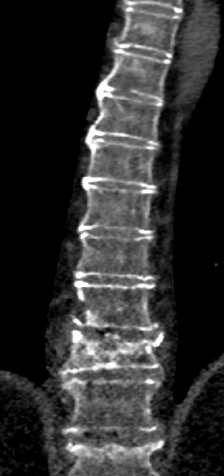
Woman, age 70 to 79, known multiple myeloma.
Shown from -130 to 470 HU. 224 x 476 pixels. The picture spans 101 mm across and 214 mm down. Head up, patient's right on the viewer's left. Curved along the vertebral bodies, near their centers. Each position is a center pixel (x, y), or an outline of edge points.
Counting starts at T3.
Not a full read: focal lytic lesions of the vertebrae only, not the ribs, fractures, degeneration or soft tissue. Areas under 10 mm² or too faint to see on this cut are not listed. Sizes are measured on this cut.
Coronal reconstruction of a spine CT, standard (polyenergetic) image; low-dose, no contrast.
The image shows T3 to L1.
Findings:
- Lytic lesion, 13 x 8 mm, at center (123, 81).
- Lytic lesion, 6 x 4 mm, at center (134, 163).
- Lytic lesion, 11 x 7 mm, at center (78, 313).
- Lytic lesion, 5 x 4 mm, at center (127, 295).
- Lytic lesion, 9 x 1 mm, at center (93, 336).
- Lytic lesion, 6 x 3 mm, at center (142, 359).